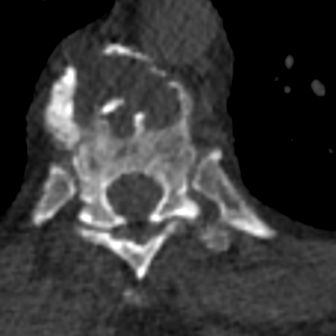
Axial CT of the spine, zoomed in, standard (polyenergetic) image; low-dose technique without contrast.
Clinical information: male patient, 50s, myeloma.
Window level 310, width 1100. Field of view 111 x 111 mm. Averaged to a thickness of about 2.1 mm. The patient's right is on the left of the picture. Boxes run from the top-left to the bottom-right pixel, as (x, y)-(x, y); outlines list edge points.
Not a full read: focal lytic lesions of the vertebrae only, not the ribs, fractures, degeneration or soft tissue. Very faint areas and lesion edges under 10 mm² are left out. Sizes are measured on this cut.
Thoracic spine.
The vertebra's cross-section is at (44, 44)-(229, 250).
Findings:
Osteolytic lesion, 36 mm, outline (101, 56) (137, 59) (169, 88) (176, 89) (179, 112) (173, 121) (157, 129) (148, 125) (147, 112) (136, 109) (131, 134) (119, 137) (107, 116) (127, 103) (124, 96) (113, 96) (96, 105) (85, 121) (74, 101) (79, 71).
In all, one osteolytic lesion on this image.